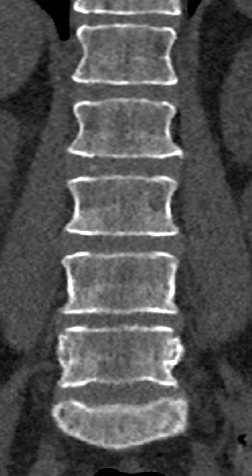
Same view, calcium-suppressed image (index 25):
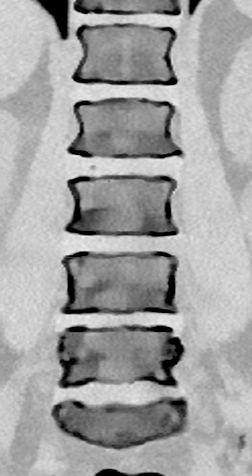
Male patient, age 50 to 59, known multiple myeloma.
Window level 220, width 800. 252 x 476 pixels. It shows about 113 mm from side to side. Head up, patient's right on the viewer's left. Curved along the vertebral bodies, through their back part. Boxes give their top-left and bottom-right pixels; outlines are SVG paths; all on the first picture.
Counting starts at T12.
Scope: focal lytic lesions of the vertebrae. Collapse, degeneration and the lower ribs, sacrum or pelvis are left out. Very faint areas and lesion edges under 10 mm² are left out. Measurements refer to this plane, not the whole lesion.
First image: coronal CT reformat of the spine, conventional image; low-dose, no contrast.
Vertebrae in view: T12 to L5.
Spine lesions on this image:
0.4 x 0.3 cm lytic lesion, at x1=103 y1=2 x2=111 y2=9. 0.7 x 0.4 cm lytic lesion, at x1=152 y1=43 x2=166 y2=51. Lytic lesion, 0.8 x 0.6 cm, at x1=84 y1=118 x2=97 y2=133.
Total: three lytic lesions.